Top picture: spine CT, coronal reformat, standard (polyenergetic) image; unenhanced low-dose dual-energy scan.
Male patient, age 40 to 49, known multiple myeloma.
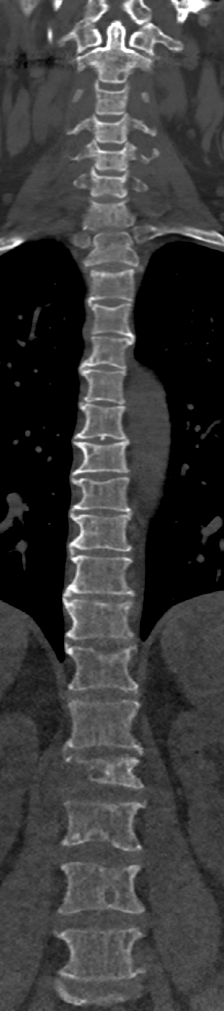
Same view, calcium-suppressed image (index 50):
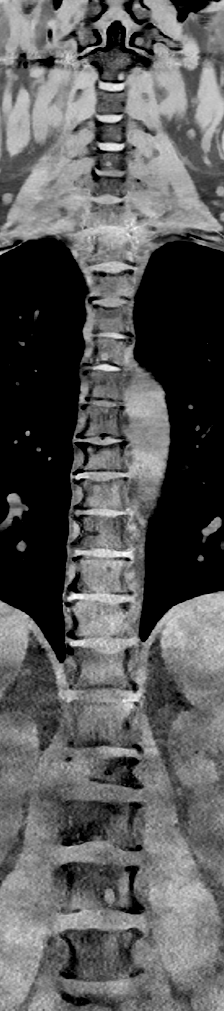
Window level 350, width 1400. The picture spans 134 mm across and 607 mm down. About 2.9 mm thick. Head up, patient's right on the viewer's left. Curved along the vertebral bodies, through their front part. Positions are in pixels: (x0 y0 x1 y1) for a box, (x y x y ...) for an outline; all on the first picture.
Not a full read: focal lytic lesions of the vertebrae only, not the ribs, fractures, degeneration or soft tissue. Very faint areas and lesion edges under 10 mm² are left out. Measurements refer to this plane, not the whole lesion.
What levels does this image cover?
The image shows C1 to L5.
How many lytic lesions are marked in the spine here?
17 osteolytic lesions.
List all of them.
Osteolytic lesion, 8 x 6 mm, at (115 56 128 65).
Osteolytic lesion, 5 x 3 mm, at (119 72 123 79).
Osteolytic lesion, 6 x 5 mm, at (126 251 133 259).
Osteolytic lesion, 6 x 4 mm, at (118 278 125 284).
Osteolytic lesion, 5 x 3 mm, at (101 354 107 359).
Osteolytic lesion, 4 x 3 mm, at (110 420 115 426).
Osteolytic lesion, 6 x 4 mm, at (93 485 99 493).
Osteolytic lesion, 6 x 3 mm, at (102 524 110 528).
Osteolytic lesion, 8 x 5 mm, at (112 579 120 589).
Osteolytic lesion, 17 x 6 mm, at (82 624 109 634).
Osteolytic lesion, 6 x 3 mm, at (104 610 113 614).
Osteolytic lesion, 7 x 5 mm, at (80 676 90 685).
Osteolytic lesion, 20 x 10 mm, at (71 763 102 780).
Osteolytic lesion, 20 x 15 mm, outline (121 808 125 809 125 812 128 815 126 829 124 834 121 834 118 830 116 834 110 837 108 834 109 831 103 830 103 826 100 824 100 821 106 818 110 820 115 820 120 817 122 813 120 809).
Osteolytic lesion, 10 x 5 mm, at (105 888 113 903).
Osteolytic lesion, 20 x 8 mm, at (116 872 128 904).
Osteolytic lesion, 9 x 4 mm, seen as 2 separate areas, of which the first was measured, (124 932 131 946) and (110 935 115 944).